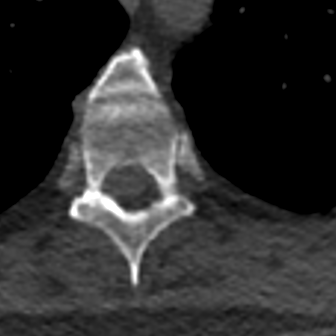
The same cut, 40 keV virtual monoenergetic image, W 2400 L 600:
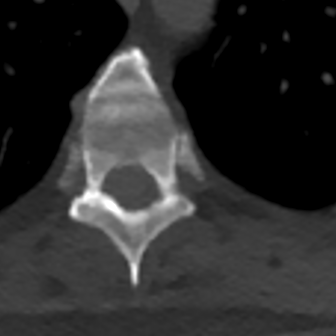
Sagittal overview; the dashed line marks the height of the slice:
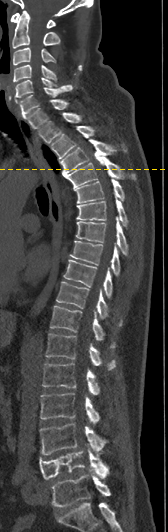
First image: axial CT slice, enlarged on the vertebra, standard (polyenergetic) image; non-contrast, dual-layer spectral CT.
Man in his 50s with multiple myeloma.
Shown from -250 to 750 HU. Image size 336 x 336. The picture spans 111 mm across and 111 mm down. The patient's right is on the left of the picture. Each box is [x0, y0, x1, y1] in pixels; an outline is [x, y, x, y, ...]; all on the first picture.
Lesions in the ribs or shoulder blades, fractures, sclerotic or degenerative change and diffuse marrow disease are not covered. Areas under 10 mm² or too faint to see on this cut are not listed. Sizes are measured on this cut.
Levels in the slice: T3 and T4.
T4 lies at [69, 100, 194, 285].
Recorded lesions:
No focal lytic lesion is marked on this image.